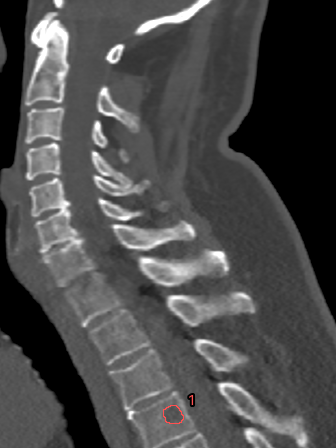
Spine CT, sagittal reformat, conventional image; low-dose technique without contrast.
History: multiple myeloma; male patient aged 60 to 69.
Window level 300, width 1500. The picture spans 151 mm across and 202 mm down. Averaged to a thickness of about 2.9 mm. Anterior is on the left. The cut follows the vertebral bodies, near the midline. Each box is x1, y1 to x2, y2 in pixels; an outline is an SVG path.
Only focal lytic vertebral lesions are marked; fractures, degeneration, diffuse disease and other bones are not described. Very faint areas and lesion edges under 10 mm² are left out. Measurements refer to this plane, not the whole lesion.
The image shows C1 to T5.
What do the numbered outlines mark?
1. 9 x 8 mm focal lytic lesion, at x1=164 y1=406 x2=182 y2=422.